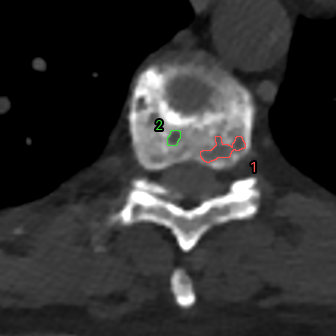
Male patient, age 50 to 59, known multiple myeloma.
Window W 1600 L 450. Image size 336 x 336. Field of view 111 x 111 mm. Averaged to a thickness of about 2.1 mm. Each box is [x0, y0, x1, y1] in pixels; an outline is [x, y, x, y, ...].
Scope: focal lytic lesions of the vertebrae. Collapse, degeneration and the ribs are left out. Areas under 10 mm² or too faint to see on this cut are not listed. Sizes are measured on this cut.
Axial CT of the spine, zoomed in, monoenergetic 40 keV image; low-dose technique without contrast.
Thoracic spine.
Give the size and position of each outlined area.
1. 15 x 7 mm osteolytic lesion, outline [216, 137, 220, 138, 222, 145, 231, 148, 236, 138, 240, 137, 244, 146, 238, 149, 233, 148, 228, 156, 217, 156, 207, 161, 202, 157, 201, 152, 211, 151, 217, 145].
2. 5 x 3 mm osteolytic lesion, at [168, 131, 179, 144].